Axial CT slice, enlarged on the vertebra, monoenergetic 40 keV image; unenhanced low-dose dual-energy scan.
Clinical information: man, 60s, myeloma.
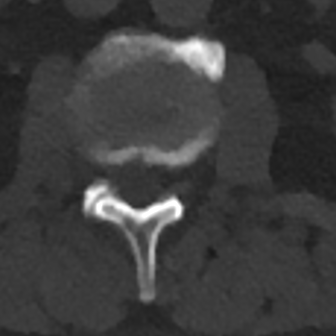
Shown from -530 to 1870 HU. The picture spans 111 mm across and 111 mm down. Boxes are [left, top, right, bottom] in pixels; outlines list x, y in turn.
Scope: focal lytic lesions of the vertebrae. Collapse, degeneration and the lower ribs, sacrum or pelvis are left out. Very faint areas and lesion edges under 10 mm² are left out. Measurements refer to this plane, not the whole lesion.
Region: lumbar spine.
Spine lesions on this image:
No focal lytic lesion is marked on this image.